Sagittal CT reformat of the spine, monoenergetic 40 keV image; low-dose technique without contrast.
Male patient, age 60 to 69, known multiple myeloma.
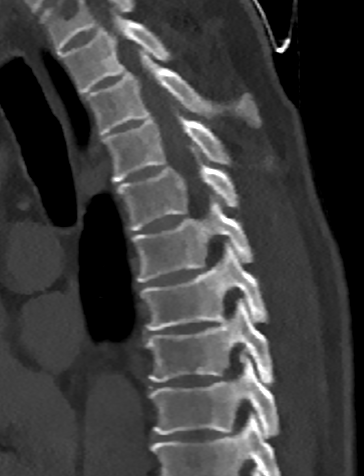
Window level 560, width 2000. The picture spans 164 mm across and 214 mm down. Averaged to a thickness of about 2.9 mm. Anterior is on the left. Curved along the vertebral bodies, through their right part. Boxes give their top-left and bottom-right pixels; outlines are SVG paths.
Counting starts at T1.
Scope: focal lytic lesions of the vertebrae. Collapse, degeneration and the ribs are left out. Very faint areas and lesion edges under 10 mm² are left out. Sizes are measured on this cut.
Vertebrae in view: T1 to T10.
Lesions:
Focal lytic lesion, partly shown, outline M64 0H76L78 6L76 13L68 19L58 17L53 12V9L61 6Z.
In all, one focal lytic lesion on this image.